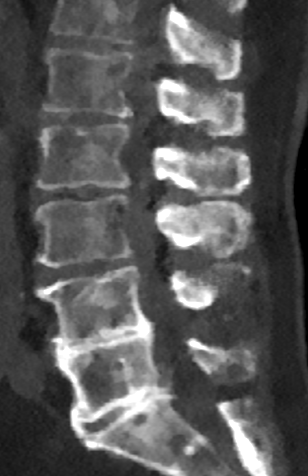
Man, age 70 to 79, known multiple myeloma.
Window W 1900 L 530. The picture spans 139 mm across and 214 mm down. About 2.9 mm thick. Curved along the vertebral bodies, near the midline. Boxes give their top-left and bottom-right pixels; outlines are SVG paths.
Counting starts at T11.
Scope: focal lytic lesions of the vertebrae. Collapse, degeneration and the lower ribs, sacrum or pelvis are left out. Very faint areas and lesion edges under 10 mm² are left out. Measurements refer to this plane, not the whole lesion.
Spine CT, sagittal reformat, virtual monoenergetic reconstruction at 40 keV; unenhanced low-dose dual-energy scan.
The image shows T11 to L5.
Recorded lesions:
Focal osteolytic lesion, 6 x 3 mm, at x1=86 y1=24 x2=93 y2=35. Focal osteolytic lesion, 9 x 4 mm, at x1=107 y1=64 x2=124 y2=75. 6 x 6 mm focal osteolytic lesion, at x1=64 y1=286 x2=76 y2=298. Focal osteolytic lesion, 8 x 6 mm, at x1=77 y1=324 x2=93 y2=337. Focal osteolytic lesion, 21 x 9 mm, at x1=110 y1=282 x2=130 y2=326. Focal osteolytic lesion, 23 x 14 mm, at x1=81 y1=354 x2=111 y2=404. 4 x 3 mm focal osteolytic lesion, at x1=126 y1=346 x2=132 y2=354.
Total: seven focal osteolytic lesions. Largest: 23 x 14 mm.